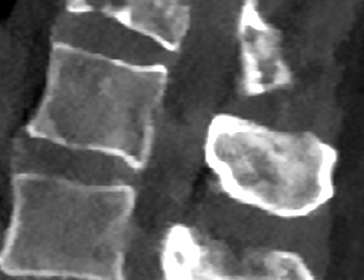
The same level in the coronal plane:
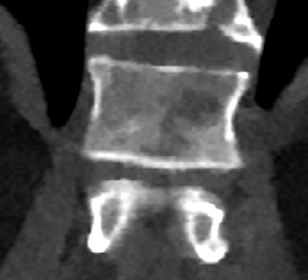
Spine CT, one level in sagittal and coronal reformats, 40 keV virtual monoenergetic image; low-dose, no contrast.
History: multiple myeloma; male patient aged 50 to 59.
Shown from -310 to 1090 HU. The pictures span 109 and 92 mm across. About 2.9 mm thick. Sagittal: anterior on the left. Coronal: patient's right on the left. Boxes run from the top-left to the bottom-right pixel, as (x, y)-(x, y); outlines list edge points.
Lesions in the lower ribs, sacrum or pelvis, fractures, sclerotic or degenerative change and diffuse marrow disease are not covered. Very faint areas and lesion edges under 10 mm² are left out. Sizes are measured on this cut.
The pictures show the thoracic and lumbar spine.
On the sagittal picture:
Focal lytic lesion, partly shown, at (89, 0)-(123, 10). 10 x 4 mm focal lytic lesion, at (148, 6)-(168, 30). 14 x 5 mm focal lytic lesion, outline (129, 110) (138, 112) (136, 119) (143, 131) (140, 148) (136, 154) (128, 151) (129, 144) (137, 136) (131, 125).
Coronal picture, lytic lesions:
7 x 5 mm focal lytic lesion, in 2 parts (size of the first), (104, 4)-(122, 23) and (126, 6)-(136, 17). Focal lytic lesion, partly shown, at (208, 0)-(233, 19). 19 x 10 mm focal lytic lesion, in 2 parts (size of the first), (160, 96)-(217, 131) and outline (178, 134) (189, 143) (183, 146) (177, 155) (144, 155) (139, 152) (155, 150) (161, 143) (167, 144).